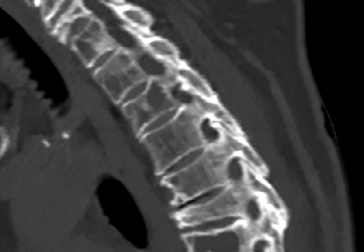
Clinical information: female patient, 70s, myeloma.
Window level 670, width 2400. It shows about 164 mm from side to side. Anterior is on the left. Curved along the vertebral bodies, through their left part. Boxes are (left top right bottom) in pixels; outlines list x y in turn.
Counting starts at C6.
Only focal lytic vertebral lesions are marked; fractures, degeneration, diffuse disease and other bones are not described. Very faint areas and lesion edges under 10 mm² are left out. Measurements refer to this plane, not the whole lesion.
Spine CT, sagittal reformat, virtual monoenergetic reconstruction at 40 keV; low-dose, no contrast.
Levels shown: C6 to T7.
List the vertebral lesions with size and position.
- Focal lytic lesion, 1.0 x 0.5 cm, at (76 38 92 59).
- Focal lytic lesion, 1.1 x 0.9 cm, seen as 2 separate areas, of which the first was measured, (105 75 127 95) and (128 69 137 74).
- Focal lytic lesion, 0.8 x 0.6 cm, at (137 110 150 126).
- Focal lytic lesion, 1.2 x 0.8 cm, at (148 83 164 110).
- Focal lytic lesion, 1.6 x 1.2 cm, outline (167 130 170 130 175 137 169 143 173 147 177 143 181 143 181 147 175 152 173 158 161 161 159 156 167 150 167 146 163 144 160 151 157 151 154 148 154 143 148 139 148 137).
- Focal lytic lesion, partly visible, at (189 232 240 251).